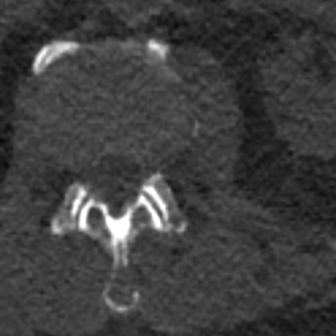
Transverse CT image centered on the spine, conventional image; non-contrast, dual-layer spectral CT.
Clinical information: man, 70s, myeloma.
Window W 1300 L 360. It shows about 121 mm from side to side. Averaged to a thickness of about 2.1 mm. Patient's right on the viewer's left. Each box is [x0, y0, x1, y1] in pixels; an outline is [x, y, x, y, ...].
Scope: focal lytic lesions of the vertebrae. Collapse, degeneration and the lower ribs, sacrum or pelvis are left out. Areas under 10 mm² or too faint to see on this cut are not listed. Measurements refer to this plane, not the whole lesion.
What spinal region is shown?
The slice lies in the lumbar spine.
The slice cuts parts of L1 and L2.
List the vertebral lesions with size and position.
Focal lytic lesion, 12 x 8 mm, at [108, 271, 129, 304]; attenuation near 60 HU.